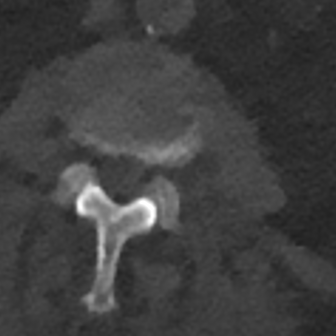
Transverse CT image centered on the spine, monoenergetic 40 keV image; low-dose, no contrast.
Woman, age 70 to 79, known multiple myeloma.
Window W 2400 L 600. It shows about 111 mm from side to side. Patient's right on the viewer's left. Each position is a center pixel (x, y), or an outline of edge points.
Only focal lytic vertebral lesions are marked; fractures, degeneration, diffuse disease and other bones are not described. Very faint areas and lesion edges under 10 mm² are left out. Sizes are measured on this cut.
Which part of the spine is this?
The slice lies in the lumbar spine.
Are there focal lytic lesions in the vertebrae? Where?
No lytic lesion is recorded on this cut.